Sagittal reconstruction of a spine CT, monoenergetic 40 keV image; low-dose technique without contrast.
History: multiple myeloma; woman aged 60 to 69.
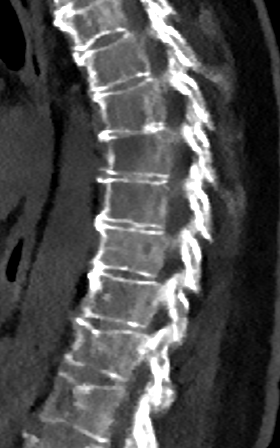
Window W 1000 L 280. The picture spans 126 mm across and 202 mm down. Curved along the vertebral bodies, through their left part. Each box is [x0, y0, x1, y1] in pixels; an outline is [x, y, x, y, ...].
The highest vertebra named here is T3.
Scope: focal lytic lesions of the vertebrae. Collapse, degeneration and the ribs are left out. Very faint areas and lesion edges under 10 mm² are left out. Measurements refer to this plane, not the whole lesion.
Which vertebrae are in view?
Levels shown: T3 to L1.
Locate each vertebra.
T3: [54, 0, 79, 15]
T4: [56, 0, 172, 54]
T5: [75, 11, 228, 90]
T6: [94, 59, 211, 133]
T7: [104, 112, 242, 205]
T8: [98, 166, 213, 238]
T9: [94, 224, 200, 290]
T10: [84, 266, 188, 340]
T11: [67, 319, 173, 407]
T12: [41, 374, 156, 447]
L1: [27, 435, 132, 447]
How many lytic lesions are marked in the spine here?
Three focal lytic lesions.
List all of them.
- 12 mm focal lytic lesion, outline [78, 15, 84, 17, 90, 15, 94, 17, 99, 25, 99, 30, 89, 37, 84, 37, 79, 33, 75, 25, 75, 17].
- 20 mm focal lytic lesion, outline [130, 136, 143, 136, 143, 152, 135, 159, 133, 169, 114, 169, 115, 155, 113, 153, 113, 144, 117, 139].
- 4 mm focal lytic lesion, at [143, 244, 150, 252].